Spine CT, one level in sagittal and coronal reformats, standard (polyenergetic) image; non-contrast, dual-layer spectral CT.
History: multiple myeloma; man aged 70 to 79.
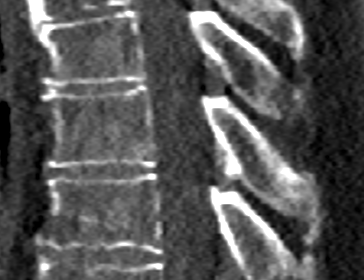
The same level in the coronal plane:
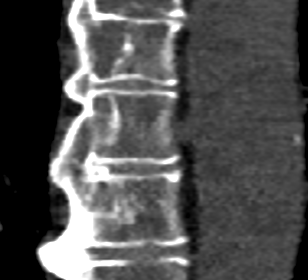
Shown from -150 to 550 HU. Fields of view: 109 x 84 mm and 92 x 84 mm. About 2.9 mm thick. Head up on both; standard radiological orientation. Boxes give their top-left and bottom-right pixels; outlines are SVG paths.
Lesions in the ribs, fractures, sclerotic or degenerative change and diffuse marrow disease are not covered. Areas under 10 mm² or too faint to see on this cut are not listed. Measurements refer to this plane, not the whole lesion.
Thoracic spine.
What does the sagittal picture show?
| Finding | Size | Location |
|---|---|---|
| osteolytic lesion | partly shown | x1=46 y1=0 x2=105 y2=9 |
| osteolytic lesion | 6 mm | x1=275 y1=18 x2=286 y2=36 |
| osteolytic lesion | 8 mm | x1=121 y1=25 x2=136 y2=52 |
| osteolytic lesion | 8 mm | x1=62 y1=100 x2=80 y2=126 |
| osteolytic lesion | 16 mm | outline M67 184H73L86 192L84 197L87 203L77 214V232H64L59 235L56 230L59 217H70L72 214L64 201L68 192Z |
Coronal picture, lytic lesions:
| Finding | Size | Location |
|---|---|---|
| osteolytic lesion | partly shown | x1=98 y1=0 x2=169 y2=8 |
| osteolytic lesion | 18 mm | x1=89 y1=22 x2=125 y2=77 |
| osteolytic lesion | 12 mm | x1=76 y1=125 x2=91 y2=163 |
| osteolytic lesion | 10 mm | x1=115 y1=124 x2=136 y2=155 |
| osteolytic lesion | 8 mm | x1=137 y1=98 x2=159 y2=124 |
| osteolytic lesion | 16 mm | x1=132 y1=180 x2=164 y2=229 |
| osteolytic lesion | partly shown | x1=95 y1=265 x2=168 y2=279 |
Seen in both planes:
Sagittal x1=62 y1=100 x2=80 y2=126 matches coronal x1=137 y1=98 x2=159 y2=124; AP 6 mm, transverse 7 mm, craniocaudal 8 mm.
The lesion at x1=56 y1=184 x2=87 y2=235 (sagittal) is the one at x1=132 y1=180 x2=164 y2=229 (coronal): 9 mm front to back, 10 mm side to side, 15 mm tall.